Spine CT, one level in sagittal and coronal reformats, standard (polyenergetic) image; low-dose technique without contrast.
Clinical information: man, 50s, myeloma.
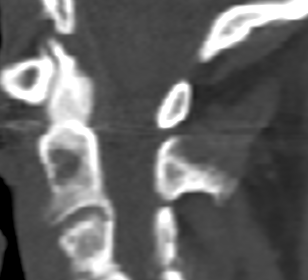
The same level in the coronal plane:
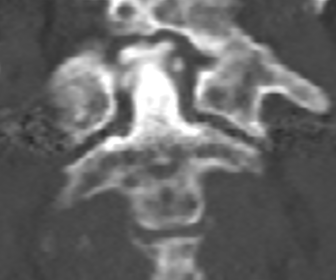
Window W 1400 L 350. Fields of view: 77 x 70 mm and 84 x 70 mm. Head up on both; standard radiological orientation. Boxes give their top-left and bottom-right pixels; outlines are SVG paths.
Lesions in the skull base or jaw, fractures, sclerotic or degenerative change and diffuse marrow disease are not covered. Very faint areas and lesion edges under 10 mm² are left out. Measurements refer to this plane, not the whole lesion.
Cervical spine.
Centered on C2. Neighbors in view: C1 and C3.
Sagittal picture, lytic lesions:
8 mm lytic lesion, at x1=52 y1=149 x2=77 y2=177.
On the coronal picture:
23 mm lytic lesion, in 2 parts (size of the first), outline M175 144L188 152V156L180 168L168 176H143L147 168L143 164L120 163L107 171L99 170L103 158L117 156L123 151H151L154 164L168 165L170 157L167 152Z and x1=196 y1=144 x2=227 y2=157.